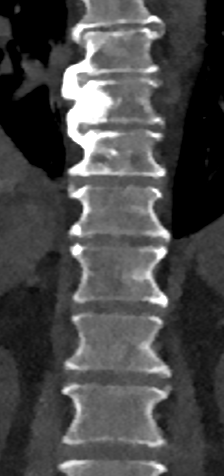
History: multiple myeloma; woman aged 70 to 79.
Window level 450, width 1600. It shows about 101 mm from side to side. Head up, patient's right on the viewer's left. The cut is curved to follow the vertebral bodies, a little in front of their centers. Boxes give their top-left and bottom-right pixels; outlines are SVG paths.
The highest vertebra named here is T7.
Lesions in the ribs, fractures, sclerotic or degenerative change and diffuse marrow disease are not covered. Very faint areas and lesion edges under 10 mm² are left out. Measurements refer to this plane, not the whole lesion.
Coronal CT reformat of the spine, 40 keV virtual monoenergetic image; low-dose, no contrast.
The image shows T7 to L3.
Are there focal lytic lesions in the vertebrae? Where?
Partly shown osteolytic lesion, at x1=119 y1=0 x2=133 y2=8. 1.2 x 0.8 cm osteolytic lesion, at x1=92 y1=48 x2=116 y2=68. 0.9 x 0.5 cm osteolytic lesion, at x1=91 y1=154 x2=108 y2=164. Osteolytic lesion, 0.9 x 0.6 cm, at x1=131 y1=150 x2=144 y2=167.
Summary: four osteolytic lesions.